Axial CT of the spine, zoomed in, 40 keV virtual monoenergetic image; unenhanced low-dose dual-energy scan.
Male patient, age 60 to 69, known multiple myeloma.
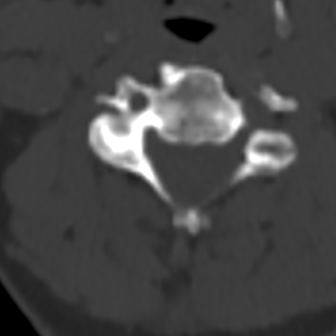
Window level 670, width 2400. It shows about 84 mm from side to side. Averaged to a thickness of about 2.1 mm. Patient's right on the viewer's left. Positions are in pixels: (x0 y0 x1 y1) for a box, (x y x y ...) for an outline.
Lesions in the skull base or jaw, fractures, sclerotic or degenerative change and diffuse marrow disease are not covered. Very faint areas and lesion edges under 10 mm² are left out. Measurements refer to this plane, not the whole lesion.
Cervical spine.
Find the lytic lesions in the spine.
| Label | Size on this cut | Position |
|---|---|---|
| focal lytic lesion | 8 by 5 mm | (170 81 202 101) |